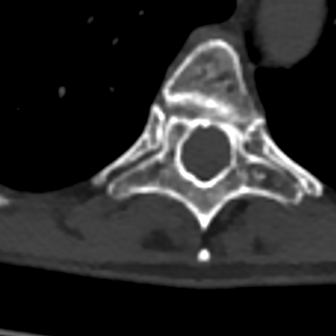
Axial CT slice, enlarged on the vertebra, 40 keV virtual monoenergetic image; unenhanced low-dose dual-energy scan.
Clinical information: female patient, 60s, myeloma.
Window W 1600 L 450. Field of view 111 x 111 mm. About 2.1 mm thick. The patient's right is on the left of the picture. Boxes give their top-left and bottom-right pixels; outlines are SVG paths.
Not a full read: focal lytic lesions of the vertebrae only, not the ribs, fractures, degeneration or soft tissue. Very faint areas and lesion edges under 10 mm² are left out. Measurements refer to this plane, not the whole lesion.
Region: thoracic spine.
Spine lesions on this image:
| Label | Size on this cut | Position |
|---|---|---|
| osteolytic lesion | 8 x 5 mm | x1=195 y1=51 x2=218 y2=66 |
| osteolytic lesion | 9 x 3 mm | x1=204 y1=72 x2=229 y2=85 |